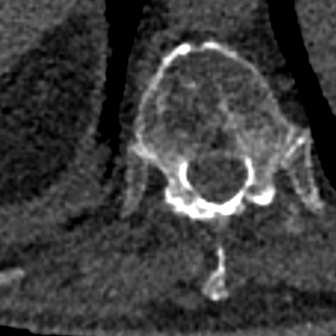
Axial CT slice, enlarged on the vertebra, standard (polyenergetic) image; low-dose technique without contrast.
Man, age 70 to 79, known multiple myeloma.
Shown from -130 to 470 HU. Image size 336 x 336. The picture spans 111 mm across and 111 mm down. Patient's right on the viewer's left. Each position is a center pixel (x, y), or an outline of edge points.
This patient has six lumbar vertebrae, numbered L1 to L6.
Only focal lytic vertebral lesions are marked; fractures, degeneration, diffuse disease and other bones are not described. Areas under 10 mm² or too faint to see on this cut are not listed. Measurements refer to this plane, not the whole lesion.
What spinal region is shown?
Region: thoracic spine.
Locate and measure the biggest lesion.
Lytic lesion, 30 mm, outline (193, 52) (214, 52) (220, 59) (217, 65) (208, 66) (199, 80) (182, 77) (179, 83) (190, 93) (191, 99) (199, 99) (202, 87) (207, 84) (215, 89) (218, 102) (211, 112) (200, 102) (197, 104) (205, 119) (203, 123) (196, 122) (193, 130) (179, 127) (169, 132) (163, 118) (168, 106) (168, 90) (163, 85) (163, 79) (172, 61) (188, 57).
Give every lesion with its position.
- Lytic lesion, 30 mm, outline (193, 52) (214, 52) (220, 59) (217, 65) (208, 66) (199, 80) (182, 77) (179, 83) (190, 93) (191, 99) (199, 99) (202, 87) (207, 84) (215, 89) (218, 102) (211, 112) (200, 102) (197, 104) (205, 119) (203, 123) (196, 122) (193, 130) (179, 127) (169, 132) (163, 118) (168, 106) (168, 90) (163, 85) (163, 79) (172, 61) (188, 57).
- Lytic lesion, 7 mm, at center (219, 138).